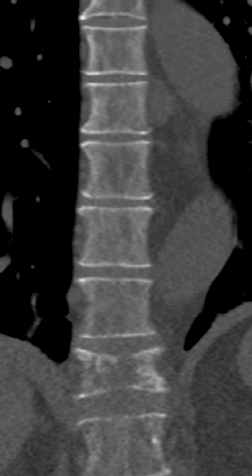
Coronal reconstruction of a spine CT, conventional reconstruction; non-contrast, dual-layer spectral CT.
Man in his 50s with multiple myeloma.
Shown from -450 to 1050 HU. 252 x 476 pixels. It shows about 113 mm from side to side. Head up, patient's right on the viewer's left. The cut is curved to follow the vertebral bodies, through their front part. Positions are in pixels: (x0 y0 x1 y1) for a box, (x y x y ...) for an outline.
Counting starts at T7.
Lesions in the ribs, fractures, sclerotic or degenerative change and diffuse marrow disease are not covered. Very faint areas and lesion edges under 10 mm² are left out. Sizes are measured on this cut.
Vertebrae in view: T7 to L2.
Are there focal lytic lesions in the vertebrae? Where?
Partly shown osteolytic lesion, at (122 0 135 10).
19 x 8 mm osteolytic lesion, outline (104 152 114 156 117 163 117 175 121 179 118 191 106 183 104 189 103 188); mean about 60 HU.
15 x 12 mm osteolytic lesion, outline (121 359 128 363 130 360 137 362 137 369 133 369 137 374 135 377 136 383 125 386 111 383 111 367 114 365 116 368 118 361); mean about 60 HU.
13 x 5 mm osteolytic lesion, at (134 420 149 445); mean about 40 HU.